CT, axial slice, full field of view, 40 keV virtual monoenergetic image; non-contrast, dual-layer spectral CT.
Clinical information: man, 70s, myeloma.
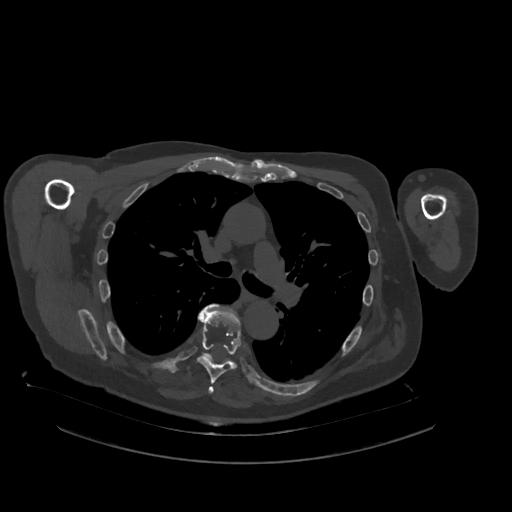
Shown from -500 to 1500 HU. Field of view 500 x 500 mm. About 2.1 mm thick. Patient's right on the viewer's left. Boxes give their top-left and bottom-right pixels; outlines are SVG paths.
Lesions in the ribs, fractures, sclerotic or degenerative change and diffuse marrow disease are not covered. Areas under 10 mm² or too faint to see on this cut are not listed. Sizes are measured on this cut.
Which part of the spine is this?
Region: thoracic spine.
Vertebra: x1=197 y1=305 x2=240 y2=382.
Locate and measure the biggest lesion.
Focal osteolytic lesion, 35 x 25 mm, outline M220 323L224 327L227 325L228 326L227 331L225 333L226 336H232L234 332H236V337H234L230 341L231 349H229L226 344H221L220 342L211 343L207 346V338L205 334V332L208 331L206 327L207 324L217 327Z.
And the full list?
Focal osteolytic lesion, 35 x 25 mm, outline M220 323L224 327L227 325L228 326L227 331L225 333L226 336H232L234 332H236V337H234L230 341L231 349H229L226 344H221L220 342L211 343L207 346V338L205 334V332L208 331L206 327L207 324L217 327Z.
Focal osteolytic lesion, 6 x 5 mm, at x1=223 y1=364 x2=228 y2=368.